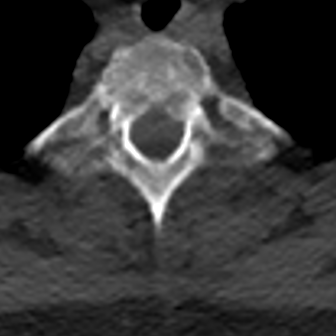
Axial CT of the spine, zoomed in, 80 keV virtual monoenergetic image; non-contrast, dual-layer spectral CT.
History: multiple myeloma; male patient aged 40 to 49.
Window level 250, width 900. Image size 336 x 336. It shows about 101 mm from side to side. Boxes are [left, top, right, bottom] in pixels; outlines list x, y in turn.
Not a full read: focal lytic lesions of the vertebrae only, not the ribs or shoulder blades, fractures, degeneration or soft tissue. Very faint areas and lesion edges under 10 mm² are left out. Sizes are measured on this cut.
Region: thoracic spine.
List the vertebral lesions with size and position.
7 mm lytic lesion, at [184, 53, 199, 73].
In all, one lytic lesion on this image.